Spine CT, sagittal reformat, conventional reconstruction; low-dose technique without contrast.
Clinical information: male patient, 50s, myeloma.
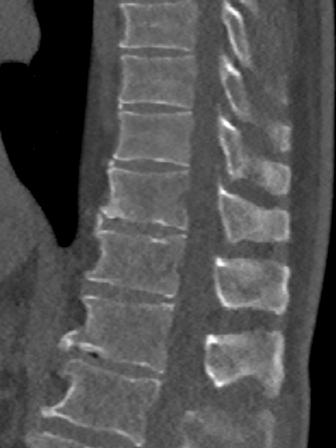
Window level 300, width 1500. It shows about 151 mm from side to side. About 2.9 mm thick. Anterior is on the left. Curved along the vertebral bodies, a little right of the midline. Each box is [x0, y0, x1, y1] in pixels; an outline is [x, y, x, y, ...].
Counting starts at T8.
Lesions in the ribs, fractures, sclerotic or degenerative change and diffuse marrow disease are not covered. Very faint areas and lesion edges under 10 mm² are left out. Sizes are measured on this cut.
Vertebrae in view: T8 to L3.
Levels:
T8: [120, 0, 286, 102]
T9: [117, 56, 290, 150]
T10: [113, 112, 290, 193]
T11: [100, 163, 288, 242]
T12: [85, 215, 290, 313]
L1: [61, 296, 284, 395]
L2: [41, 359, 273, 447]
L3: [27, 432, 89, 447]
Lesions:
[{"label": "focal lytic lesion", "size": "partly shown", "location": "[248, 431, 264, 447]"}]